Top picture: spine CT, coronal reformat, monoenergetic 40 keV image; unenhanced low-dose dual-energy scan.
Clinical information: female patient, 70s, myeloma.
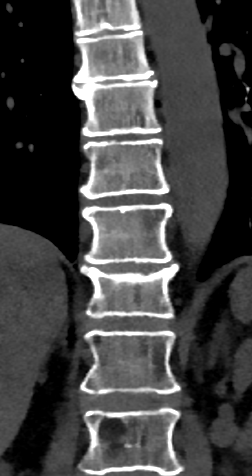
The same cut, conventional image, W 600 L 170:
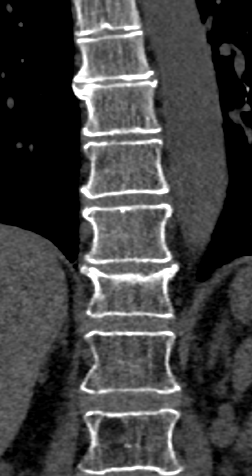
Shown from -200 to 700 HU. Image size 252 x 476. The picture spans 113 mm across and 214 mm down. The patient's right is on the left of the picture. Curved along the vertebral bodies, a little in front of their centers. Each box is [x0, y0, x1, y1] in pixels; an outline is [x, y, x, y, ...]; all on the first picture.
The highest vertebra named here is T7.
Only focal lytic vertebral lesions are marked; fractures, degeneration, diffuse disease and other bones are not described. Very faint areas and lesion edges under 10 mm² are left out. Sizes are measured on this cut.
Levels shown: T7 to L2.
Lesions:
Partly visible focal lytic lesion, at [99, 0, 107, 17]. 7 x 5 mm focal lytic lesion, at [132, 111, 144, 126]. Focal lytic lesion, 6 x 5 mm, at [95, 156, 105, 168]. Focal lytic lesion, 7 x 6 mm, at [143, 215, 158, 229]. 8 x 3 mm focal lytic lesion, at [134, 285, 141, 302]. Focal lytic lesion, 17 x 7 mm, at [151, 343, 165, 380]. 20 x 17 mm focal lytic lesion, seen as 2 separate areas, of which the first was measured, [99, 418, 136, 458] and [141, 434, 147, 445].
Summary: seven focal lytic lesions.